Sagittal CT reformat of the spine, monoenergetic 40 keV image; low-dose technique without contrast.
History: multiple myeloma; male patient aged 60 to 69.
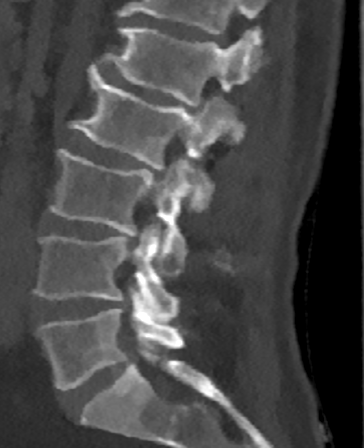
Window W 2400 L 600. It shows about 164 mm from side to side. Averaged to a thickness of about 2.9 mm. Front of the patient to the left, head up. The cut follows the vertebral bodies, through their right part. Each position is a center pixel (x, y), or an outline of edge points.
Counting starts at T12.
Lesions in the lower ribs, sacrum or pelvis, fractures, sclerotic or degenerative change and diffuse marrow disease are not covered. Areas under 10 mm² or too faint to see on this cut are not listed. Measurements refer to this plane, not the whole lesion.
Levels shown: T12 to L5.
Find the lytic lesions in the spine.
No focal lytic lesion is marked on this image.